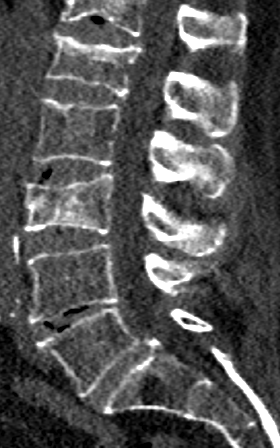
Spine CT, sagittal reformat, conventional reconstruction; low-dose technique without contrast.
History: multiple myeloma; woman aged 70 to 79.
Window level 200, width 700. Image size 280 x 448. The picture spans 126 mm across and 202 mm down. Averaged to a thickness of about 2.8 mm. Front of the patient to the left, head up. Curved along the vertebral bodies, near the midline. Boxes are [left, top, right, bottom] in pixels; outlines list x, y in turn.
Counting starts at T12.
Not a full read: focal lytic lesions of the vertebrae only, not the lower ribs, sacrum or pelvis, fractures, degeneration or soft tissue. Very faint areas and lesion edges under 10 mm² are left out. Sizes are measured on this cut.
The image shows T12 to L5.
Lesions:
Focal lytic lesion, 5 by 2 mm, at [190, 101, 195, 110].
Focal lytic lesion, 6 by 3 mm, at [58, 116, 65, 127].
Focal lytic lesion, 16 by 9 mm, at [95, 110, 115, 140]; mean about 20 HU.
Focal lytic lesion, 13 by 9 mm, seen as 2 separate areas, of which the first was measured, [85, 277, 108, 300] and [91, 253, 104, 274]; mean about 30 HU.
Focal lytic lesion, 14 by 7 mm, at [105, 313, 122, 343]; mean about -10 HU.